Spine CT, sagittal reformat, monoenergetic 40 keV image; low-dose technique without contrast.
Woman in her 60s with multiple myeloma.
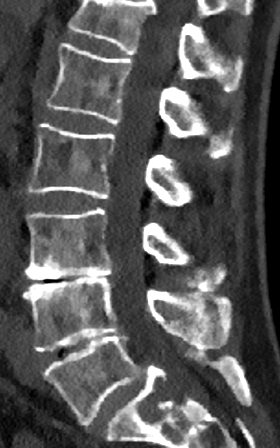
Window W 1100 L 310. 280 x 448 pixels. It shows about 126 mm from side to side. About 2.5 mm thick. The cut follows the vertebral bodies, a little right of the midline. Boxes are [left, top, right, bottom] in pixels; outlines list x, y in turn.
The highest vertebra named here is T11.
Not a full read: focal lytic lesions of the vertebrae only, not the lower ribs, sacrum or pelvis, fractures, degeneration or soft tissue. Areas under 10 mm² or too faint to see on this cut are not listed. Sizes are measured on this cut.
Vertebrae in view: T11 to L5.
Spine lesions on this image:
12 x 7 mm osteolytic lesion, seen as 2 separate areas, of which the first was measured, outline [69, 142, 70, 155, 68, 157, 68, 163, 66, 167, 60, 166, 58, 164, 58, 159, 54, 154, 60, 144] and [42, 139, 49, 153]. 6 x 4 mm osteolytic lesion, at [40, 227, 51, 238]. 19 x 8 mm osteolytic lesion, outline [85, 222, 93, 222, 94, 225, 100, 226, 101, 234, 100, 240, 97, 243, 98, 260, 96, 262, 92, 260, 88, 249, 84, 244, 88, 235, 86, 231, 86, 227, 88, 226]. Osteolytic lesion, 6 x 4 mm, at [101, 352, 112, 360].
Summary: four osteolytic lesions. The largest measures 19 x 8 mm.